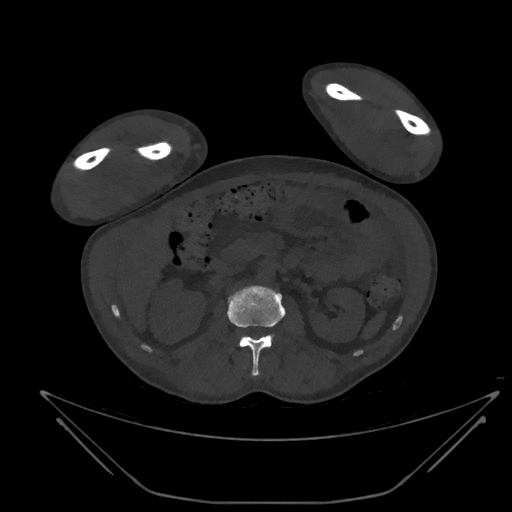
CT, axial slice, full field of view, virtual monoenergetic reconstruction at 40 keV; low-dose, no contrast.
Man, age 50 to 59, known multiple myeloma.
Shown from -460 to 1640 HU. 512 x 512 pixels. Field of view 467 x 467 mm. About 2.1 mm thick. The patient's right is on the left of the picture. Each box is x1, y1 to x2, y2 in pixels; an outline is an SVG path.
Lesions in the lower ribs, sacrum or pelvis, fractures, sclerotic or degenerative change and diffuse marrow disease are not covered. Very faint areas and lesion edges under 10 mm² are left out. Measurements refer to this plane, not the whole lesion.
The slice lies in the lumbar spine.
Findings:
No focal lytic lesion is marked on this image.